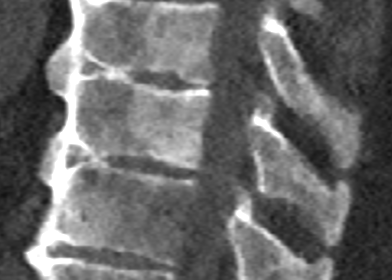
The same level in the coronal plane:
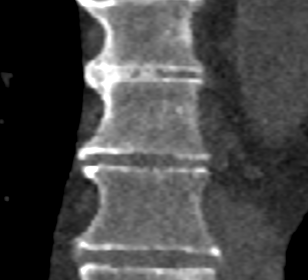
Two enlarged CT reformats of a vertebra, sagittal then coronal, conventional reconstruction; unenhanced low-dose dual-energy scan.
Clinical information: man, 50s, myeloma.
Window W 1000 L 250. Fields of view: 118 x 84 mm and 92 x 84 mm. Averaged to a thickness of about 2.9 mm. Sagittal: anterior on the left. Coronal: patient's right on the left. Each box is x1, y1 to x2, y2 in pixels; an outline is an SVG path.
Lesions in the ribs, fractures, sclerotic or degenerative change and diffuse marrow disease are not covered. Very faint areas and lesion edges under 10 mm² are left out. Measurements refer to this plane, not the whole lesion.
Region: thoracic spine.
Centered on T9. Also in view: T7, T8, T10 and T11.
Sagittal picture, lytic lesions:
Focal osteolytic lesion, 1.2 x 0.7 cm, outline M125 90L133 92L127 105L121 109L126 116V122L104 120L102 117L108 109L106 103L113 105L115 98Z. Focal osteolytic lesion, 0.6 x 0.4 cm, at x1=82 y1=170 x2=97 y2=183.
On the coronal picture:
1.9 x 1.0 cm focal osteolytic lesion, outline M145 88L173 90L182 96L178 103L170 99L156 100V120L148 121L145 119L150 111L147 105L120 102L126 93Z.
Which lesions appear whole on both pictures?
Sagittal x1=102 y1=90 x2=133 y2=123 matches coronal x1=120 y1=88 x2=182 y2=121; AP 9 mm, transverse 19 mm, craniocaudal 10 mm.